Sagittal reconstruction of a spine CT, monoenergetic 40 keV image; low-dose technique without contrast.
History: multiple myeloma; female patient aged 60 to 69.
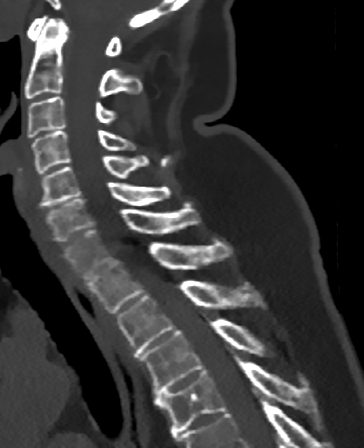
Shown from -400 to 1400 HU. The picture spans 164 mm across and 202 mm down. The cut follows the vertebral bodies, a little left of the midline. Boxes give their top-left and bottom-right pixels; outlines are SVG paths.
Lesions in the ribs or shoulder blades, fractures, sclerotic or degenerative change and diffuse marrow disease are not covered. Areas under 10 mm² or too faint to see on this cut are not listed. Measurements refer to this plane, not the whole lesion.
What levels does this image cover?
Vertebrae in view: C1 to T5.
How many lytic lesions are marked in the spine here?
Four focal lytic lesions.
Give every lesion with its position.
- 8 mm focal lytic lesion, at x1=35 y1=59 x2=49 y2=72.
- 6 mm focal lytic lesion, at x1=40 y1=152 x2=45 y2=163.
- 5 mm focal lytic lesion, at x1=124 y1=323 x2=133 y2=332.
- 12 mm focal lytic lesion, at x1=172 y1=397 x2=188 y2=421.